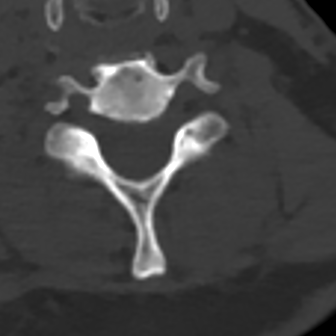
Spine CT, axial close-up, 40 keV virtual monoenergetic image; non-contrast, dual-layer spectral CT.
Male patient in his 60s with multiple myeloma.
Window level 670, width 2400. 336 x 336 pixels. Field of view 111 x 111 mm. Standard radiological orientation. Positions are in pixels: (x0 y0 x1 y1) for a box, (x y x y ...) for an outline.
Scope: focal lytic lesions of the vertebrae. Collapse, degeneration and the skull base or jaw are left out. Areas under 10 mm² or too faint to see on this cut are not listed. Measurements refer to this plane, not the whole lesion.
Cervical spine.
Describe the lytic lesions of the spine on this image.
No lytic lesion is recorded on this cut.